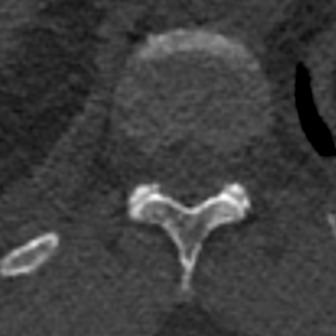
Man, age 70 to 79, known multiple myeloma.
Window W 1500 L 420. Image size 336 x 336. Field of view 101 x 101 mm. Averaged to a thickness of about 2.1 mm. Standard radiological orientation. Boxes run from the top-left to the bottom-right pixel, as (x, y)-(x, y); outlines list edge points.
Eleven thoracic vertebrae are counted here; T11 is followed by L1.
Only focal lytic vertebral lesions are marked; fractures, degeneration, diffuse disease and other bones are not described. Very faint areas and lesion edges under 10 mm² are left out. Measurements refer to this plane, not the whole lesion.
Spine CT, axial close-up, conventional image; low-dose, no contrast.
The slice lies in the thoracic and lumbar spine.
Findings:
No lytic lesion was outlined on this cut.